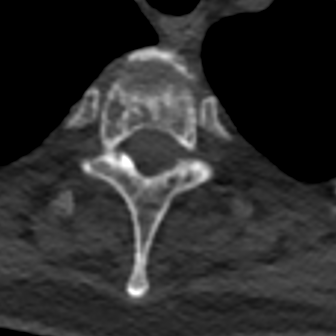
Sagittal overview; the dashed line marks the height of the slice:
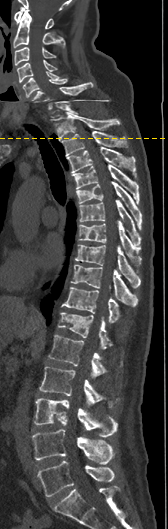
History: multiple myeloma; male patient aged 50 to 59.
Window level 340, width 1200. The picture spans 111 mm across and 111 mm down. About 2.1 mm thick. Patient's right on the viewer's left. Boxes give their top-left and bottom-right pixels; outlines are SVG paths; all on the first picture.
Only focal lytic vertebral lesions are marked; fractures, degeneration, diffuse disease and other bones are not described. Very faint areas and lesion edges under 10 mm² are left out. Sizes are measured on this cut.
Top picture: axial CT slice, enlarged on the vertebra, conventional reconstruction; low-dose technique without contrast.
The slice cuts parts of T2 and T3.
T3 lies at x1=84 y1=87 x2=210 y2=296.
Recorded lesions:
| Finding | Size | Location |
|---|---|---|
| focal osteolytic lesion | 12 x 5 mm, attenuation near 80 HU | x1=108 y1=100 x2=124 y2=137 |
| focal osteolytic lesion | 9 x 8 mm, attenuation near 140 HU | x1=128 y1=105 x2=154 y2=128 |